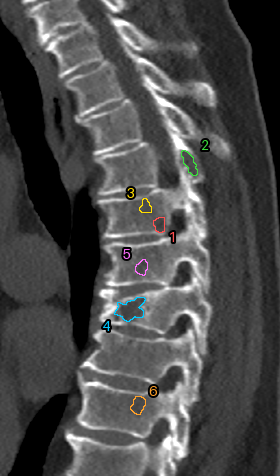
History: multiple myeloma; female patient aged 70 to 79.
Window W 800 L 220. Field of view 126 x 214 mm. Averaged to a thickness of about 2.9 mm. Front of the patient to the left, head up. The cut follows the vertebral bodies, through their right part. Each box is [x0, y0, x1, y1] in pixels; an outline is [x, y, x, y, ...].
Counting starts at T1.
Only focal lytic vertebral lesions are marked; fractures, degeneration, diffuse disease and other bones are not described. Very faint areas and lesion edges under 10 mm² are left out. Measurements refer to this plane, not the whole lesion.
Spine CT, sagittal reformat, 80 keV virtual monoenergetic image; non-contrast, dual-layer spectral CT.
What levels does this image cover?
Levels shown: T1 to T11.
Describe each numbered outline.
1. 0.6 x 0.4 cm lytic lesion, at [154, 218, 163, 231].
2. 1.2 x 0.4 cm lytic lesion, at [182, 151, 196, 174].
3. 0.6 x 0.5 cm lytic lesion, at [140, 199, 150, 211].
4. 1.5 x 0.9 cm lytic lesion, at [115, 298, 144, 320].
5. 0.7 x 0.5 cm lytic lesion, at [136, 260, 146, 274].
6. 0.8 x 0.5 cm lytic lesion, at [131, 397, 144, 413].